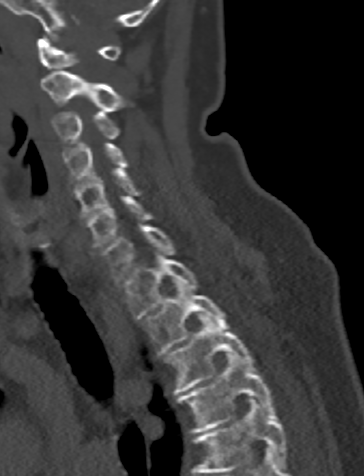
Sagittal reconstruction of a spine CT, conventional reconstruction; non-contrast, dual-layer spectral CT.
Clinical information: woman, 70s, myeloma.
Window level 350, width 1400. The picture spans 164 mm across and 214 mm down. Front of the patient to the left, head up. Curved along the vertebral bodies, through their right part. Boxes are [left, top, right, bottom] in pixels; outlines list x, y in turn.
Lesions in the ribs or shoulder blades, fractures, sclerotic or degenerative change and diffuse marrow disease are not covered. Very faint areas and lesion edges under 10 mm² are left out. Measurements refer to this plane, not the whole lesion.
Vertebrae in view: C1 to T6.
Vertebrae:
C1: [37, 38, 119, 68]
C2: [41, 71, 122, 111]
C3: [52, 111, 117, 143]
C4: [63, 144, 126, 181]
C5: [75, 168, 138, 217]
C6: [86, 195, 151, 247]
C7: [101, 225, 175, 281]
T1: [123, 256, 197, 318]
T2: [143, 280, 227, 354]
T3: [166, 314, 253, 393]
T4: [177, 354, 275, 432]
T5: [194, 400, 287, 472]
T6: [264, 450, 289, 475]
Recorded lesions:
8 x 5 mm focal lytic lesion, at [84, 188, 94, 204].
4 x 3 mm focal lytic lesion, at [95, 223, 102, 230].
6 x 4 mm focal lytic lesion, at [159, 326, 167, 337].